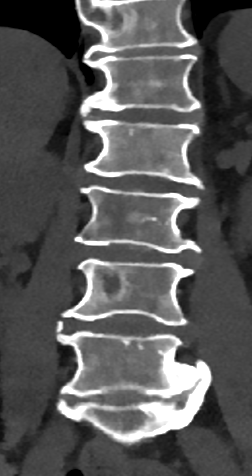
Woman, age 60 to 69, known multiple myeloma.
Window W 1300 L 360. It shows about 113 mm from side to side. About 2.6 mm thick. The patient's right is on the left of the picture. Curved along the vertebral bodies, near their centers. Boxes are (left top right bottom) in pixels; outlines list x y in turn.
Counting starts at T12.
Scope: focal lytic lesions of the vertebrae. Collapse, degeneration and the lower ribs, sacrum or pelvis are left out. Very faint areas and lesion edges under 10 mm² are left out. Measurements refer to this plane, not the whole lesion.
Coronal reconstruction of a spine CT, virtual monoenergetic reconstruction at 40 keV; low-dose, no contrast.
Levels shown: T12 to L5.
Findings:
| Label | Size on this cut | Position |
|---|---|---|
| focal osteolytic lesion | partly shown | outline (80 0 89 0 90 7 98 7 106 14 112 14 112 7 114 7 122 16 122 22 118 29 111 29 113 26 109 22 111 20 110 17 104 22 94 22 90 20 84 14 84 8 81 5) |
| focal osteolytic lesion | 14 x 9 mm | (98 270 120 297) |